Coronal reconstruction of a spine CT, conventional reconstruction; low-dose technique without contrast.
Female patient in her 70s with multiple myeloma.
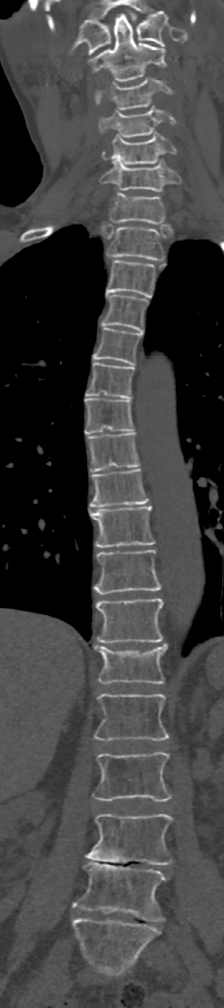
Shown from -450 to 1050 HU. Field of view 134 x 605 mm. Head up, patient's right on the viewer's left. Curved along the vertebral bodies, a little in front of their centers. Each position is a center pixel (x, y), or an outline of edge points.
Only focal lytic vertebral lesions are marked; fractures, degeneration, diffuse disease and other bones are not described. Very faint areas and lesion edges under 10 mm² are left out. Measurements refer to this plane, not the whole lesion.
Levels shown: C1 to L5.
Lesions:
9 by 6 mm osteolytic lesion, at center (126, 59).
5 by 3 mm osteolytic lesion, at center (144, 86).
9 by 6 mm osteolytic lesion, at center (126, 179).
6 by 4 mm osteolytic lesion, at center (120, 248).
8 by 4 mm osteolytic lesion, at center (156, 250).
9 by 4 mm osteolytic lesion, at center (129, 272).
10 by 5 mm osteolytic lesion, at center (146, 282).
7 by 3 mm osteolytic lesion, at center (123, 306).
8 by 3 mm osteolytic lesion, at center (137, 319).
8 by 2 mm osteolytic lesion, at center (124, 345).
11 by 8 mm osteolytic lesion, at center (107, 415).
12 by 6 mm osteolytic lesion, at center (109, 451).
11 by 5 mm osteolytic lesion, at center (137, 532).
6 by 4 mm osteolytic lesion, at center (147, 559).
7 by 5 mm osteolytic lesion, at center (146, 612).
4 by 3 mm osteolytic lesion, at center (101, 733).
17 by 8 mm osteolytic lesion, at center (152, 717).
20 by 17 mm osteolytic lesion, in 2 parts (size of the first), center (122, 773) and center (140, 775).
8 by 5 mm osteolytic lesion, in 2 parts (size of the first), center (104, 824) and center (117, 823).
6 by 3 mm osteolytic lesion, at center (121, 843).
6 by 4 mm osteolytic lesion, at center (100, 884).